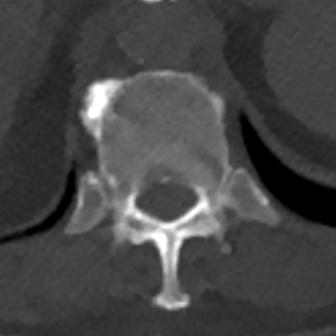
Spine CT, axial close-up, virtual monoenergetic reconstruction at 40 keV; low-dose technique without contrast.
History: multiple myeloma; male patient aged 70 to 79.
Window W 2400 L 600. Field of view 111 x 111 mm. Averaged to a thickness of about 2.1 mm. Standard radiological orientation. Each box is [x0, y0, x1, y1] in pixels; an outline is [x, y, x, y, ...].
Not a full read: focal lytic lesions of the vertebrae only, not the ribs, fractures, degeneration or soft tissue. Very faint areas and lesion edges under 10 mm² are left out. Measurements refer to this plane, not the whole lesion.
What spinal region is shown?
The slice lies in the thoracic spine.
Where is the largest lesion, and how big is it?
- Osteolytic lesion, 12 by 4 mm, outline [199, 152, 208, 152, 217, 159, 222, 169, 222, 177, 219, 180, 206, 160, 199, 158].